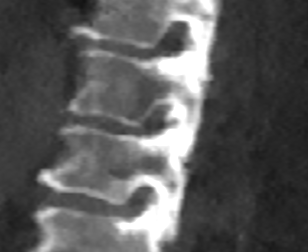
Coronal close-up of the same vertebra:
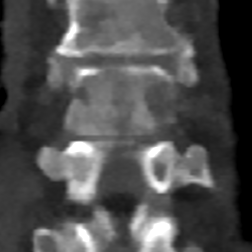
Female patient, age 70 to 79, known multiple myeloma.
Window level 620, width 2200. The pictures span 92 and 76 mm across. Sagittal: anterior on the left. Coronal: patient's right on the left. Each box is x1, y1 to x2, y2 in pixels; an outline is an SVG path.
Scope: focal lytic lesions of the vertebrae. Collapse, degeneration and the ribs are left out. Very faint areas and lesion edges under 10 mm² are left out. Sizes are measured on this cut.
Two enlarged CT reformats of a vertebra, sagittal then coronal, monoenergetic 40 keV image; low-dose technique without contrast.
The pictures show the thoracic spine.
Centered on T9. Also in view: T8, T10 and T11.
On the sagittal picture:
- Focal lytic lesion, 14 x 8 mm, outline M142 79L155 83L159 91L154 94L142 116L127 118L126 115L136 109L138 88L135 83Z.
- Focal lytic lesion, 18 x 8 mm, at x1=109 y1=153 x2=167 y2=179.
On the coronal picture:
- Focal lytic lesion, partly visible, at x1=84 y1=0 x2=117 y2=34.
- Focal lytic lesion, 6 x 4 mm, at x1=73 y1=87 x2=89 y2=104.
- Focal lytic lesion, 12 x 8 mm, at x1=144 y1=81 x2=169 y2=122.
- Focal lytic lesion, 5 x 3 mm, at x1=154 y1=162 x2=164 y2=178.
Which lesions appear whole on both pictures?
The lesion at x1=126 y1=79 x2=159 y2=118 (sagittal) is the one at x1=144 y1=81 x2=169 y2=122 (coronal): 10 mm front to back, 8 mm side to side, 12 mm tall.
Sagittal x1=109 y1=153 x2=167 y2=179 matches coronal x1=154 y1=162 x2=164 y2=178; AP 18 mm, transverse 3 mm, craniocaudal 8 mm.